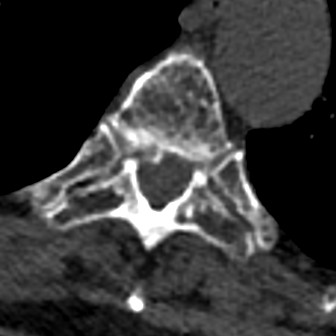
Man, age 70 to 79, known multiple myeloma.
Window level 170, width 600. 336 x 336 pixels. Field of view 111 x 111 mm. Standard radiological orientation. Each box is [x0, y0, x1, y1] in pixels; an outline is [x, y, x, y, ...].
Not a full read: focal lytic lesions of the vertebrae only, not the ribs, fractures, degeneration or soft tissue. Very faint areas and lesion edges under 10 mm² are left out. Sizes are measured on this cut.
Spine CT, axial close-up, standard (polyenergetic) image; low-dose technique without contrast.
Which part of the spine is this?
Region: thoracic spine.
Levels in the slice: T5 and T6.
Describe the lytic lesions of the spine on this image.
12 x 5 mm lytic lesion, in 2 parts (size of the first), outline [190, 76, 199, 87, 212, 92, 210, 101, 197, 98, 190, 89, 184, 86, 184, 79] and [195, 108, 206, 128].